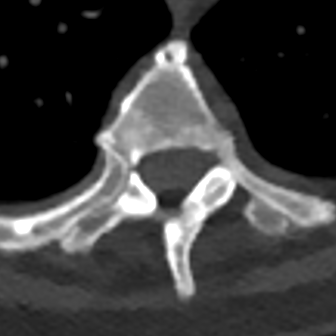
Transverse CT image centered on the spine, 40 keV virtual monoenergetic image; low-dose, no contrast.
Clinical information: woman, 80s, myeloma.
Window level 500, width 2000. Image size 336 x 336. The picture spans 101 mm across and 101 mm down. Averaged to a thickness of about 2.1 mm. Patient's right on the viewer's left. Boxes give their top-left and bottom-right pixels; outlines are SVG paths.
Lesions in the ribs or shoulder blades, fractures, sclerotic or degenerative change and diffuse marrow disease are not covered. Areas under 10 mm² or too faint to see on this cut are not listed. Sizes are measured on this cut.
Thoracic spine.
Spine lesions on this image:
No focal lytic lesion is marked on this image.